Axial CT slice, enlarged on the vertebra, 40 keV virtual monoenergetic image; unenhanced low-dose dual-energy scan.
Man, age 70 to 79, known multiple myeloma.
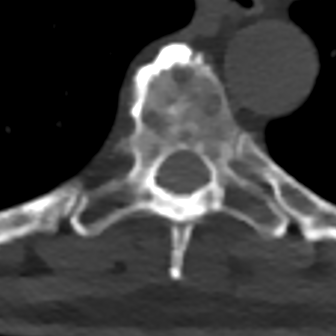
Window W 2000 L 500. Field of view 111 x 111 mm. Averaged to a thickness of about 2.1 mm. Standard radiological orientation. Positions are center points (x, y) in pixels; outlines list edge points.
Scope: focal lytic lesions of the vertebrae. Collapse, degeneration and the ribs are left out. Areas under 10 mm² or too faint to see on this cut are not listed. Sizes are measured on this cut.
The slice lies in the thoracic spine.
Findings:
0.9 x 0.6 cm osteolytic lesion, at center (154, 122). 0.5 x 0.2 cm osteolytic lesion, at center (154, 150). Osteolytic lesion, 0.8 x 0.5 cm, at center (212, 104).
In all, three osteolytic lesions on this image.